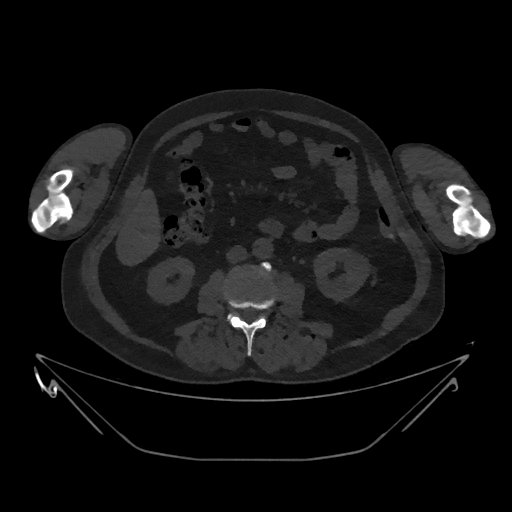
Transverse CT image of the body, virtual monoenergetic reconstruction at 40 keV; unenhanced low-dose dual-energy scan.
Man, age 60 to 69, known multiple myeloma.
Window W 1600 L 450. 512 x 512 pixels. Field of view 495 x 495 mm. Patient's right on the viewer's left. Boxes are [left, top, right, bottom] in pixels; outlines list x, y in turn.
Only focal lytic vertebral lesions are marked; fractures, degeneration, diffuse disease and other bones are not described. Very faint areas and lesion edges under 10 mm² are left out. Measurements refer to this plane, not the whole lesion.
Lumbar spine.
The slice cuts parts of L3 and L4.
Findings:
No lytic lesion is recorded on this cut.